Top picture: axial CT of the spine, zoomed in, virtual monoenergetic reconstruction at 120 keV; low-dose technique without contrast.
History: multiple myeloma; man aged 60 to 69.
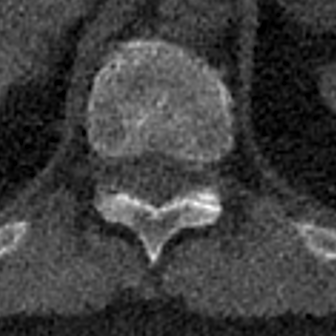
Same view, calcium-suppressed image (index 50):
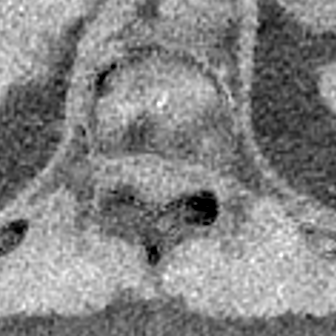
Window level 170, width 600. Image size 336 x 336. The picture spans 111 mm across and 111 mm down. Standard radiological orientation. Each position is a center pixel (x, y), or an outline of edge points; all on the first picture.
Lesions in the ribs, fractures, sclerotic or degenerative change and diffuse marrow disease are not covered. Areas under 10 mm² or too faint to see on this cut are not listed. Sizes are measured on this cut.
The slice lies in the thoracic spine.
The slice passes through T11.
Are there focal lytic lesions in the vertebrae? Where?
No focal lytic lesion is marked on this image.